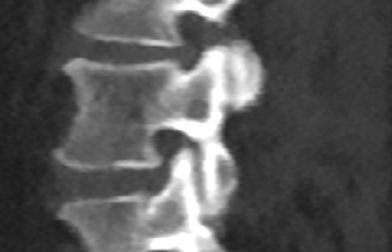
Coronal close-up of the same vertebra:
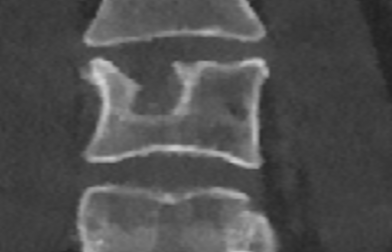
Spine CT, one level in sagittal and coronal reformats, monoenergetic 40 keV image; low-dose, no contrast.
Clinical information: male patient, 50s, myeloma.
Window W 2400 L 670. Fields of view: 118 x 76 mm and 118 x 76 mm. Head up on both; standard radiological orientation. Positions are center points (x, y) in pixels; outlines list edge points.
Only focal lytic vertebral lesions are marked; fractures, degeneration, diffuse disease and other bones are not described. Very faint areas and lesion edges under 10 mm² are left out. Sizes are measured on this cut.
Lumbar spine.
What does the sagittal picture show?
Osteolytic lesion, 5 x 4 mm, at center (134, 114).
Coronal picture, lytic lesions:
Osteolytic lesion, 7 x 3 mm, at center (236, 111).
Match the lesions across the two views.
The lesion at center (134, 114) (sagittal) is the one at center (236, 111) (coronal): 4 mm front to back, 6 mm side to side, 5 mm tall.